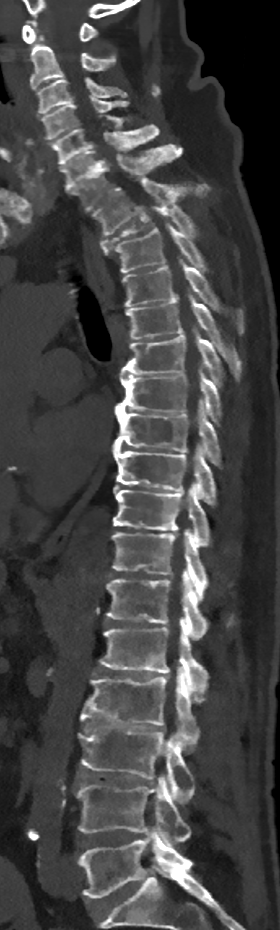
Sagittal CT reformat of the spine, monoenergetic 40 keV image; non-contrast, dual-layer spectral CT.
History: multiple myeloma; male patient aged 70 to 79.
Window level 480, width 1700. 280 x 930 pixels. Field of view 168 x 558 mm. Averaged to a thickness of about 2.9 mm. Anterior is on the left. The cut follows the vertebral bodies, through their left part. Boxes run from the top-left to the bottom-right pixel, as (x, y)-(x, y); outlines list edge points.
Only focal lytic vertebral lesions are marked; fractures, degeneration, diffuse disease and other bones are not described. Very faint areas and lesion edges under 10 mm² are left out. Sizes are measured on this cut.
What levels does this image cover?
Vertebrae in view: C1 to L5.
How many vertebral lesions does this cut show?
Five focal osteolytic lesions.
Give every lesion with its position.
- 0.7 x 0.4 cm focal osteolytic lesion, at (71, 136)-(77, 146).
- 0.6 x 0.4 cm focal osteolytic lesion, at (142, 285)-(148, 292).
- 1.3 x 0.9 cm focal osteolytic lesion, in 2 parts (size of the first), (156, 422)-(172, 441) and (139, 425)-(145, 431).
- 1.5 x 0.8 cm focal osteolytic lesion, at (174, 767)-(192, 788).
- 0.9 x 0.5 cm focal osteolytic lesion, at (172, 826)-(185, 834).